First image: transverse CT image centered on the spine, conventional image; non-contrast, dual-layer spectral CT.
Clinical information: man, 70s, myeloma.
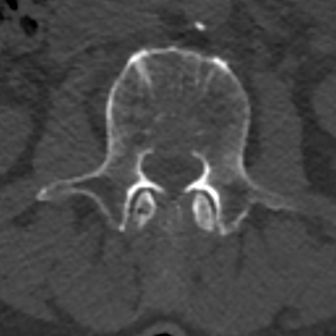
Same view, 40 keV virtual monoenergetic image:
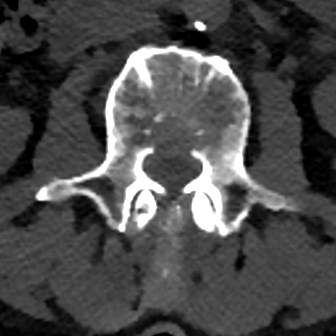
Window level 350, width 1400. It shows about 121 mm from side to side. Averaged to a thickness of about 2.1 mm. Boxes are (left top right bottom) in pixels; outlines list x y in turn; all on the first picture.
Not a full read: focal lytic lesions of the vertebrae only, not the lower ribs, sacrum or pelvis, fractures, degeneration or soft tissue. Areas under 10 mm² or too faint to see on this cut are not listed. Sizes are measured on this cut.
Region: lumbar spine.
The vertebra's cross-section is at (37 46 291 234).
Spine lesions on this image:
[{"label": "lytic lesion", "size": "16 x 12 mm", "location": "(152 117 194 150)", "density": "mean about 50 HU"}]